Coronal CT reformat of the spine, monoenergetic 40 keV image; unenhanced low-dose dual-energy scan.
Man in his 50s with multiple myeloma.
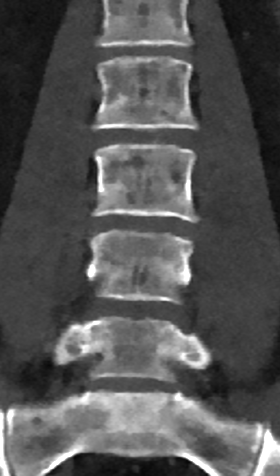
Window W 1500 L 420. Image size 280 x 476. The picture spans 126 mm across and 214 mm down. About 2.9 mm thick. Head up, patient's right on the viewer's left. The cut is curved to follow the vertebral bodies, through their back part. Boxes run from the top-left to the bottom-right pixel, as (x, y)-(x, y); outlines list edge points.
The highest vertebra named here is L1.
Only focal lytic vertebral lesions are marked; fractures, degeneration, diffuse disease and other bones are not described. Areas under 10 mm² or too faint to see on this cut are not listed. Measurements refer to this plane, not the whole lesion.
The image shows L1 to L5.
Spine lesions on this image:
[{"label": "focal osteolytic lesion", "size": "9 x 5 mm", "location": "(138, 68)-(149, 87)"},
{"label": "focal osteolytic lesion", "size": "9 x 6 mm", "location": "(124, 155)-(144, 168)"},
{"label": "focal osteolytic lesion", "size": "6 x 4 mm", "location": "(171, 171)-(180, 183)"},
{"label": "focal osteolytic lesion", "size": "9 x 7 mm", "location": "(132, 266)-(146, 285)"}]